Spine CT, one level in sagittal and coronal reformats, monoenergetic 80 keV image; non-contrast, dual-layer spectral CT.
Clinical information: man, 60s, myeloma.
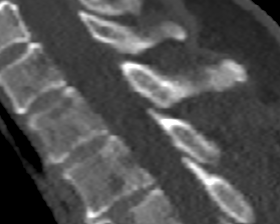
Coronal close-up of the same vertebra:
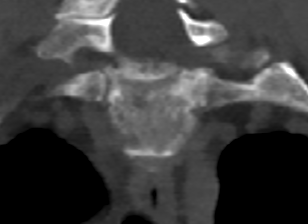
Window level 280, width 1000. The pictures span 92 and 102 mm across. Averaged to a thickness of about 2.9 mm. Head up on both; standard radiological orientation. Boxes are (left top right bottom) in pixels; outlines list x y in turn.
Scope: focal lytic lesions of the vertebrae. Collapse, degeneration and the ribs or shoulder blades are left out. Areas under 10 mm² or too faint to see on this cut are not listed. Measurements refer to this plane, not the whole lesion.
Cervical and thoracic spine.
The pictures are centered on T1. Neighbors in view: C6, C7, T2 and T3.
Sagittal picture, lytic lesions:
- 6 by 4 mm lytic lesion, at (31 54 44 69).
- 9 by 4 mm lytic lesion, at (49 98 71 116).
- 6 by 5 mm lytic lesion, at (108 174 123 193).
- 6 by 4 mm lytic lesion, at (117 156 136 167).
- Partly shown lytic lesion, at (110 216 133 223).
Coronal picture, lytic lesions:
- 6 by 4 mm lytic lesion, at (124 134 137 149).
- 7 by 5 mm lytic lesion, at (133 92 149 109).
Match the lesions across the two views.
The lesion at (49 98 71 116) (sagittal) is the one at (133 92 149 109) (coronal).